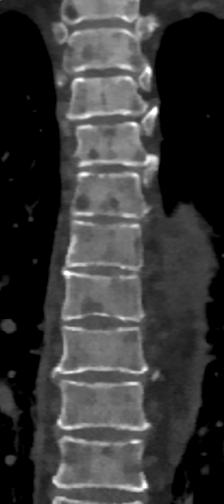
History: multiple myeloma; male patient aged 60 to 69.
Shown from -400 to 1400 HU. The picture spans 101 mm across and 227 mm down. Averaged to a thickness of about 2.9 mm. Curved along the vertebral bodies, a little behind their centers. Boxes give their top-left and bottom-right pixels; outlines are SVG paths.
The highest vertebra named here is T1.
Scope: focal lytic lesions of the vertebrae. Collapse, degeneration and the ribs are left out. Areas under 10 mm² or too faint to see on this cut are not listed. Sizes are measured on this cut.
Spine CT, coronal reformat, virtual monoenergetic reconstruction at 40 keV; non-contrast, dual-layer spectral CT.
Levels shown: T1 to T11.
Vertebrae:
T1: x1=60 y1=0 x2=138 y2=23
T2: x1=63 y1=28 x2=143 y2=71
T3: x1=66 y1=76 x2=147 y2=119
T4: x1=72 y1=122 x2=151 y2=166
T5: x1=70 y1=172 x2=147 y2=218
T6: x1=66 y1=220 x2=143 y2=269
T7: x1=61 y1=271 x2=144 y2=320
T8: x1=54 y1=327 x2=147 y2=373
T9: x1=57 y1=381 x2=149 y2=428
T10: x1=53 y1=437 x2=147 y2=490
T11: x1=53 y1=496 x2=141 y2=503
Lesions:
7 x 5 mm focal osteolytic lesion, at x1=66 y1=5 x2=77 y2=19.
7 x 6 mm focal osteolytic lesion, at x1=83 y1=46 x2=97 y2=58.
7 x 5 mm focal osteolytic lesion, at x1=130 y1=53 x2=141 y2=66.
5 x 4 mm focal osteolytic lesion, at x1=88 y1=149 x2=98 y2=158.
8 x 5 mm focal osteolytic lesion, at x1=98 y1=127 x2=114 y2=137.
6 x 5 mm focal osteolytic lesion, at x1=133 y1=151 x2=145 y2=161.
8 x 6 mm focal osteolytic lesion, at x1=76 y1=192 x2=88 y2=210.
6 x 4 mm focal osteolytic lesion, at x1=104 y1=198 x2=117 y2=206.
6 x 3 mm focal osteolytic lesion, in 2 parts (size of the first), x1=79 y1=234 x2=91 y2=241 and x1=78 y1=228 x2=91 y2=233.
7 x 4 mm focal osteolytic lesion, at x1=134 y1=237 x2=143 y2=251.
10 x 8 mm focal osteolytic lesion, at x1=81 y1=297 x2=101 y2=314.
7 x 5 mm focal osteolytic lesion, at x1=124 y1=331 x2=136 y2=341.
14 x 10 mm focal osteolytic lesion, at x1=65 y1=442 x2=88 y2=465.
6 x 5 mm focal osteolytic lesion, at x1=102 y1=444 x2=113 y2=456.
9 x 7 mm focal osteolytic lesion, at x1=122 y1=462 x2=141 y2=478.